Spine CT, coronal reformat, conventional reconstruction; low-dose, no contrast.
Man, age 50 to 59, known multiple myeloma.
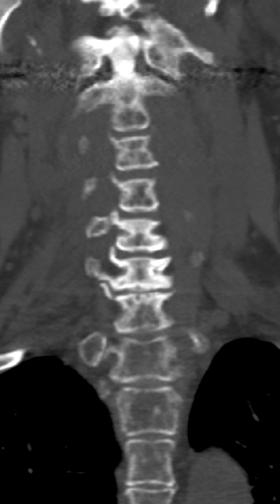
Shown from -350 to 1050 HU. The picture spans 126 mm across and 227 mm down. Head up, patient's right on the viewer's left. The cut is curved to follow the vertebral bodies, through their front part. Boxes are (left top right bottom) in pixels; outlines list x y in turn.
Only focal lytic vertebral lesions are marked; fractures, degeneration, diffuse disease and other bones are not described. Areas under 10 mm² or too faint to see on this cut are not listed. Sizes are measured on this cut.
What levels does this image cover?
The image shows C1 to T4.
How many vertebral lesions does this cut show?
Seven lytic lesions.
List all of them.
- Lytic lesion, 12 x 9 mm, at (129 183 151 206).
- Lytic lesion, 6 x 3 mm, at (134 233 142 244).
- Lytic lesion, 5 x 4 mm, at (135 268 143 279).
- Lytic lesion, 10 x 8 mm, at (134 307 156 325).
- Lytic lesion, 19 x 13 mm, at (127 343 160 374).
- Lytic lesion, 21 x 16 mm, at (129 391 172 426).
- Lytic lesion, 16 x 11 mm, outline (145 446 150 446 152 448 151 454 157 461 162 463 162 466 156 471 155 477 136 479 134 477 138 473 140 467 148 461 144 452).